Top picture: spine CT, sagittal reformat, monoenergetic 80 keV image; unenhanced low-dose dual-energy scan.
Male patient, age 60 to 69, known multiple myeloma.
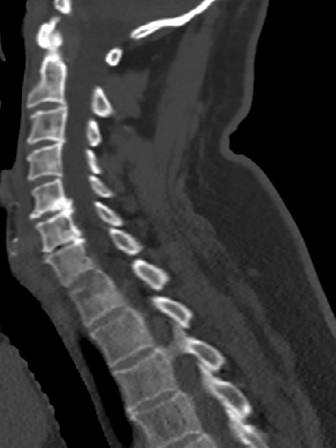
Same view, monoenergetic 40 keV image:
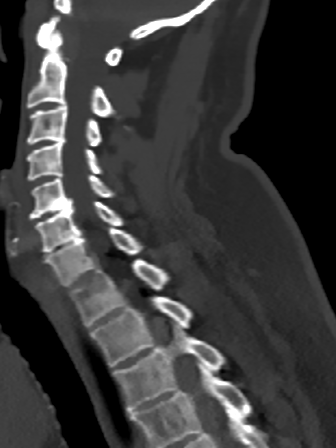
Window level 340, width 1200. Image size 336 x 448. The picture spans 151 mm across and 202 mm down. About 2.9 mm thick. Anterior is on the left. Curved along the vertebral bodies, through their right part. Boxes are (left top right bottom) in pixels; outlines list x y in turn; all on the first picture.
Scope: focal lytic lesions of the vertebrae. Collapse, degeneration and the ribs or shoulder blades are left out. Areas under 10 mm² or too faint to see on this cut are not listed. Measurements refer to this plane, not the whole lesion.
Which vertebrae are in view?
Vertebrae in view: C1 to T5.
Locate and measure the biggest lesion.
Focal osteolytic lesion, 9 x 4 mm, seen as 2 separate areas, of which the first was measured, (154 419 166 436) and (166 417 177 428).
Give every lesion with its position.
Focal osteolytic lesion, 5 x 3 mm, at (78 290 88 297).
Focal osteolytic lesion, 9 x 4 mm, seen as 2 separate areas, of which the first was measured, (154 419 166 436) and (166 417 177 428).